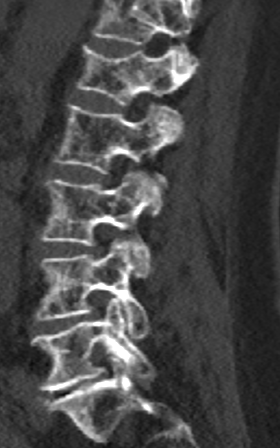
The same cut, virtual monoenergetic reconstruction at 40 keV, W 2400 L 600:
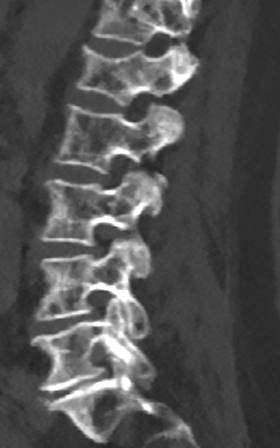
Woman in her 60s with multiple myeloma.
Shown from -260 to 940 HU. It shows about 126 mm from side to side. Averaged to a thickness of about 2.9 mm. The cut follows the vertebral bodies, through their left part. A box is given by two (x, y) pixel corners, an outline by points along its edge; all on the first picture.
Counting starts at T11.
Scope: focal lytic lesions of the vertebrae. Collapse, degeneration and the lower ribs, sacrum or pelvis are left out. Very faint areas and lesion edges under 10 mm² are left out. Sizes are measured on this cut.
Top picture: spine CT, sagittal reformat, standard (polyenergetic) image; non-contrast, dual-layer spectral CT.
Vertebrae in view: T11 to L5.
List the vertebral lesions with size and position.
Focal lytic lesion, partly visible, at (120, 0)-(132, 16). Focal lytic lesion, 7 by 3 mm, at (165, 9)-(173, 23). 11 by 8 mm focal lytic lesion, at (90, 68)-(111, 85). 21 by 17 mm focal lytic lesion, seen as 2 separate areas, of which the first was measured, outline (80, 116) (87, 116) (90, 118) (90, 122) (86, 128) (88, 130) (97, 122) (109, 119) (114, 125) (119, 127) (119, 130) (115, 132) (119, 135) (119, 139) (116, 140) (116, 138) (112, 136) (99, 153) (90, 152) (89, 133) (79, 132) (76, 129) (76, 123) and (72, 136)-(82, 150). Focal lytic lesion, 18 by 9 mm, outline (66, 187) (71, 187) (80, 194) (79, 204) (86, 205) (94, 213) (90, 217) (78, 217) (73, 216) (70, 213) (70, 211) (74, 209) (74, 205) (72, 200) (66, 197). Focal lytic lesion, 12 by 8 mm, seen as 2 separate areas, of which the first was measured, (61, 287)-(82, 309) and (50, 305)-(59, 312). Focal lytic lesion, 10 by 7 mm, at (68, 336)-(84, 356).
Total: seven focal lytic lesions.